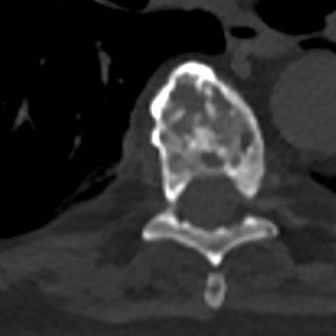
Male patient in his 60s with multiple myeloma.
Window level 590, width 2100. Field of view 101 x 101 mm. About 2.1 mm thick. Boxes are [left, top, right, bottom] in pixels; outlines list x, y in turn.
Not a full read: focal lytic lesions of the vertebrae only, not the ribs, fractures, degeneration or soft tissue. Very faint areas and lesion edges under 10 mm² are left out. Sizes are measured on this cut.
Axial CT of the spine, zoomed in, virtual monoenergetic reconstruction at 40 keV; low-dose technique without contrast.
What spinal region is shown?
The slice lies in the thoracic spine.
The vertebra's cross-section is at [143, 62, 278, 262].
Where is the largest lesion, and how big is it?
Focal lytic lesion, 15 by 10 mm, outline [181, 84, 193, 86, 197, 94, 204, 96, 207, 121, 202, 121, 200, 111, 195, 112, 191, 115, 191, 130, 176, 134, 176, 124, 185, 115, 185, 111, 173, 102, 170, 95].
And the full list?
Focal lytic lesion, 15 by 10 mm, outline [181, 84, 193, 86, 197, 94, 204, 96, 207, 121, 202, 121, 200, 111, 195, 112, 191, 115, 191, 130, 176, 134, 176, 124, 185, 115, 185, 111, 173, 102, 170, 95].
Focal lytic lesion, 7 by 4 mm, at [202, 153, 223, 165].
Focal lytic lesion, 5 by 4 mm, at [241, 133, 253, 148].